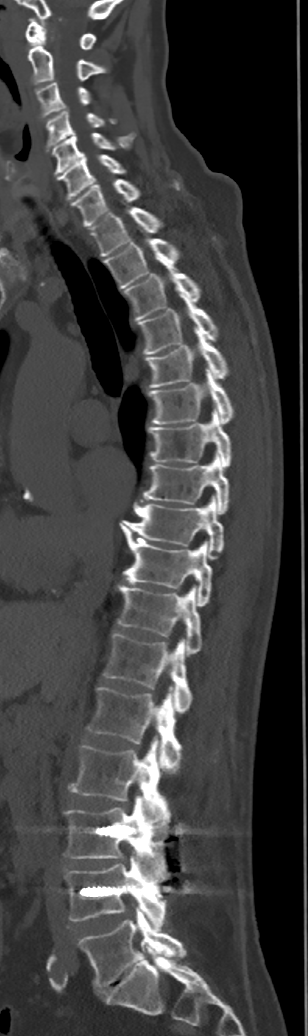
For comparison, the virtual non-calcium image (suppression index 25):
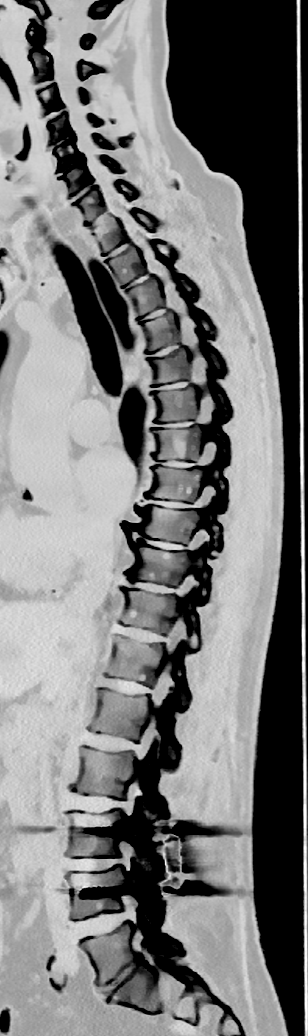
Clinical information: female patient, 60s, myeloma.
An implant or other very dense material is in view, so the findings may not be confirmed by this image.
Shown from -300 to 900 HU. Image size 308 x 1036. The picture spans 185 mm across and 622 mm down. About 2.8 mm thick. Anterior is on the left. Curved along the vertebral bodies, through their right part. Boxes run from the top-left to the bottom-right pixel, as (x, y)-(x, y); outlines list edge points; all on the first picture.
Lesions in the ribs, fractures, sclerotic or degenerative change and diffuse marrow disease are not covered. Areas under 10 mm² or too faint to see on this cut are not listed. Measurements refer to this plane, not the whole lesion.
Top picture: sagittal reconstruction of a spine CT, 80 keV virtual monoenergetic image; non-contrast, dual-layer spectral CT.
The image shows C1 to L5.
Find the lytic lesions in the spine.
6 by 3 mm lytic lesion, at (43, 90)-(48, 98).
9 by 8 mm lytic lesion, at (138, 289)-(151, 302).
8 by 5 mm lytic lesion, at (174, 395)-(182, 407).
17 by 8 mm lytic lesion, at (172, 431)-(185, 458).
7 by 3 mm lytic lesion, at (177, 484)-(182, 495).
5 by 3 mm lytic lesion, at (186, 487)-(191, 494).
6 by 3 mm lytic lesion, at (130, 609)-(135, 617).
6 by 4 mm lytic lesion, at (120, 660)-(126, 668).
6 by 3 mm lytic lesion, at (136, 675)-(145, 680).
7 by 6 mm lytic lesion, at (140, 653)-(150, 662).
4 by 3 mm lytic lesion, at (96, 903)-(101, 908).